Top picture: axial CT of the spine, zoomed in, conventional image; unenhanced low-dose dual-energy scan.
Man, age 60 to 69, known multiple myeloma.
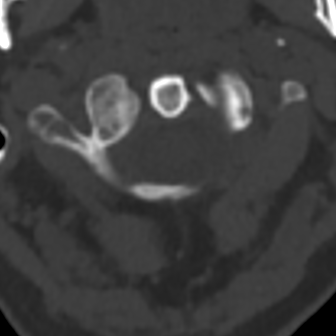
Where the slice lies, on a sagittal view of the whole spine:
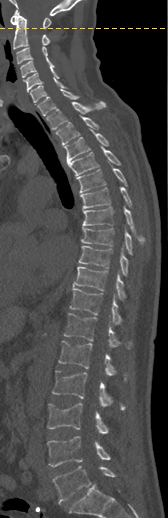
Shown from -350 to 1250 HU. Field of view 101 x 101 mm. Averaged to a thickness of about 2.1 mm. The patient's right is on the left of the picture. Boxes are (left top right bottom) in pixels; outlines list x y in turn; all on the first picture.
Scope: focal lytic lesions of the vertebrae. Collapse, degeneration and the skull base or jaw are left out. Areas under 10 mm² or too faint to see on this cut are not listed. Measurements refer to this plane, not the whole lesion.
The slice cuts parts of C1 and C2.
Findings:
No lytic lesion is recorded on this cut.